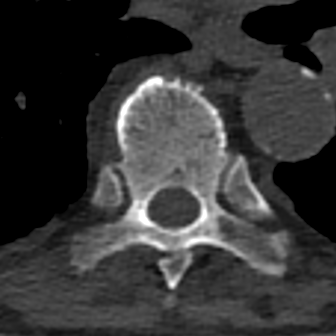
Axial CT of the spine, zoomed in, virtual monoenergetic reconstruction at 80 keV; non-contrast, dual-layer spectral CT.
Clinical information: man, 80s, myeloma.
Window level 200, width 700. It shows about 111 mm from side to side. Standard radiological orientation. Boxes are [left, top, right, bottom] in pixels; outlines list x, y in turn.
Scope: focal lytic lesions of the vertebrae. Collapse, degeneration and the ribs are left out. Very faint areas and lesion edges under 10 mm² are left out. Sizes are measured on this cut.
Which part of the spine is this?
Thoracic spine.
The vertebra's cross-section is at [72, 76, 283, 273].
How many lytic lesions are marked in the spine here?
No lytic lesion was outlined on this cut.